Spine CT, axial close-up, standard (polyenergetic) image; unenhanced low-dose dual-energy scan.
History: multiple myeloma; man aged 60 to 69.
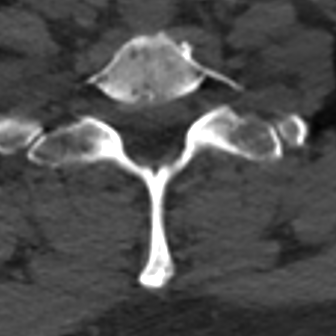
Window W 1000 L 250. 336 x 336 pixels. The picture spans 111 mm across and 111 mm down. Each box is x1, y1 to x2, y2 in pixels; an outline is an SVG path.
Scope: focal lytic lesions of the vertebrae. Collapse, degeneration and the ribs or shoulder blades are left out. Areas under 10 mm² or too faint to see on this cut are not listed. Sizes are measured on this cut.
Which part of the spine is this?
Region: cervical and thoracic spine.
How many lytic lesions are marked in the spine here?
No lytic lesion was outlined on this cut.